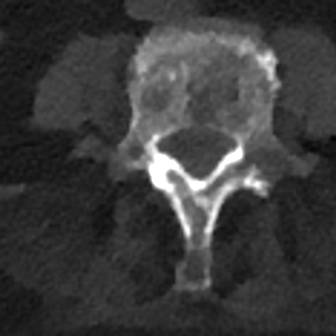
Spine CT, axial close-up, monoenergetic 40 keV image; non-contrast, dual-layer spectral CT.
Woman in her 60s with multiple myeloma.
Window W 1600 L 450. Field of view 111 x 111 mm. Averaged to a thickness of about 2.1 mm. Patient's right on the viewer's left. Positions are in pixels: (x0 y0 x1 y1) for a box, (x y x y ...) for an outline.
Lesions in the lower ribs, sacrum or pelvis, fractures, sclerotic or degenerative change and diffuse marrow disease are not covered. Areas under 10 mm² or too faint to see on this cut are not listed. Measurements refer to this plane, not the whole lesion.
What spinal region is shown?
Region: lumbar spine.
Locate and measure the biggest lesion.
Focal osteolytic lesion, 20 x 14 mm, seen as 2 separate areas, of which the first was measured, (187 78 238 125) and (205 59 223 74).
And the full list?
Focal osteolytic lesion, 10 x 9 mm, at (141 84 169 111).
Focal osteolytic lesion, 8 x 6 mm, at (184 259 203 281).
Focal osteolytic lesion, 20 x 14 mm, seen as 2 separate areas, of which the first was measured, (187 78 238 125) and (205 59 223 74).